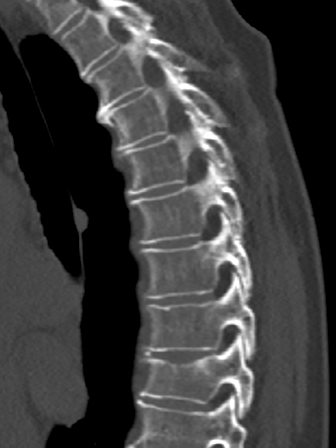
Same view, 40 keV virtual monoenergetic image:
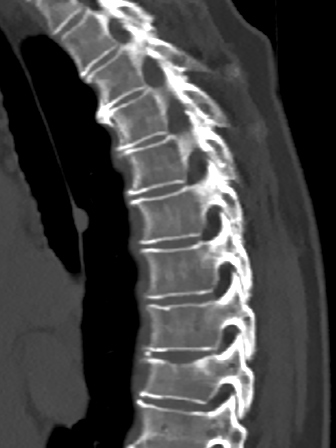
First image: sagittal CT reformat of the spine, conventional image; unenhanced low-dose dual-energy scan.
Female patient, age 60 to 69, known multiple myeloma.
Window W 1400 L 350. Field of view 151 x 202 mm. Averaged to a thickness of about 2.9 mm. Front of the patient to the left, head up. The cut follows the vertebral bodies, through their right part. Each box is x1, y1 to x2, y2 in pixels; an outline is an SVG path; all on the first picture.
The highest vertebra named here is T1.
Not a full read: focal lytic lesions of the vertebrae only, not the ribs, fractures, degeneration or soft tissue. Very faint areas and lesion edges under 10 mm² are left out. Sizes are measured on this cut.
Levels shown: T1 to T10.
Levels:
T1: x1=35 y1=0 x2=81 y2=33; T2: x1=61 y1=0 x2=152 y2=75; T3: x1=86 y1=24 x2=236 y2=117; T4: x1=101 y1=66 x2=227 y2=149; T5: x1=122 y1=110 x2=238 y2=193; T6: x1=131 y1=163 x2=243 y2=243; T7: x1=142 y1=215 x2=251 y2=298; T8: x1=146 y1=274 x2=256 y2=358; T9: x1=140 y1=334 x2=253 y2=417; T10: x1=127 y1=396 x2=247 y2=447
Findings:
| Finding | Size | Location |
|---|---|---|
| lytic lesion | 6 by 3 mm | x1=70 y1=38 x2=81 y2=47 |